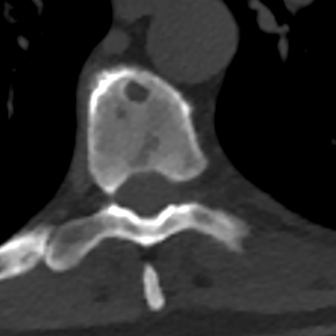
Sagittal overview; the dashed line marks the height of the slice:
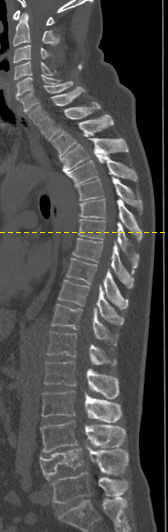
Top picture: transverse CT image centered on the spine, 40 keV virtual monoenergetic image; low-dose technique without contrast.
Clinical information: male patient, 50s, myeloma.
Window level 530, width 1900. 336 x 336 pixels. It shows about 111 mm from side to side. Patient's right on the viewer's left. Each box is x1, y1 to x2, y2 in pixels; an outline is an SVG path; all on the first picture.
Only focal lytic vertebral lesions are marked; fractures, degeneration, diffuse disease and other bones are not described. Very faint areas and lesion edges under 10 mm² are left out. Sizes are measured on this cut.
Levels in the slice: T6 and T7.
Spine lesions on this image:
8 x 6 mm focal lytic lesion, at x1=124 y1=81 x2=149 y2=102. 13 x 6 mm focal lytic lesion, outline M148 134L158 138V149L149 153L145 165H131L130 161L138 155V150L146 141L145 137Z.
Total: two focal lytic lesions. Largest: 13 x 6 mm.